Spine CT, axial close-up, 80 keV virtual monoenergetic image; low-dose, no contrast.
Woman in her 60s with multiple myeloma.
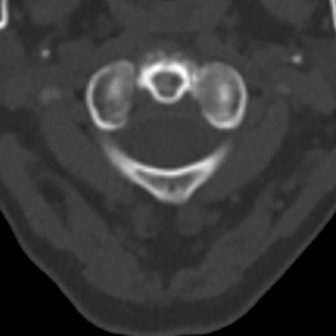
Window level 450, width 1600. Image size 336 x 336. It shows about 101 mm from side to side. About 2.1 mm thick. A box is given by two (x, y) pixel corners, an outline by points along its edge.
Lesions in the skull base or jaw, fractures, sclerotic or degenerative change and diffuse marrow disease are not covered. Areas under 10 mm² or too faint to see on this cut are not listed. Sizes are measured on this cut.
Levels in the slice: C1 and C2.
Findings:
No focal lytic lesion is marked on this image.